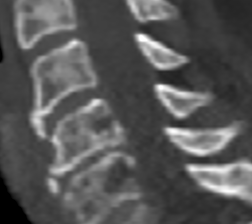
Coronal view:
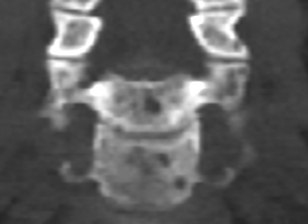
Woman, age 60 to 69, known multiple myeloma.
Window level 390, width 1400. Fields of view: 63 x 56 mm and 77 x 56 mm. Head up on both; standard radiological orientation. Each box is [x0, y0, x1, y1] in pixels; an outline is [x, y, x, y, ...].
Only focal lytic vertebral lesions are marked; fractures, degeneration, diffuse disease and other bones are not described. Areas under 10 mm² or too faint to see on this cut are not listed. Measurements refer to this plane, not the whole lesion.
Spine CT, one level in sagittal and coronal reformats, standard (polyenergetic) image; non-contrast, dual-layer spectral CT.
Region: cervical spine.
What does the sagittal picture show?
| Finding | Size | Location |
|---|---|---|
| osteolytic lesion | 6 by 4 mm | [92, 114, 111, 130] |
| osteolytic lesion | 10 by 5 mm | [104, 158, 133, 193] |
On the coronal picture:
| Label | Size on this cut | Position |
|---|---|---|
| osteolytic lesion | 4 by 4 mm | [144, 97, 159, 112] |
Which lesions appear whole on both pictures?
The lesion at [92, 114, 111, 130] (sagittal) is the one at [144, 97, 159, 112] (coronal): 5 mm front to back, 4 mm side to side, 4 mm tall.